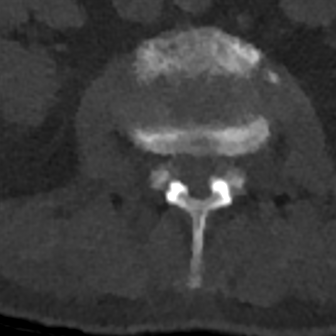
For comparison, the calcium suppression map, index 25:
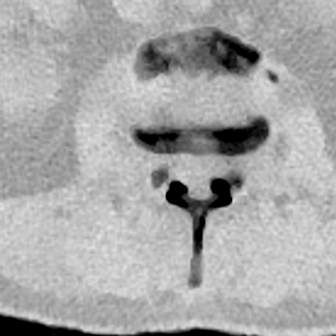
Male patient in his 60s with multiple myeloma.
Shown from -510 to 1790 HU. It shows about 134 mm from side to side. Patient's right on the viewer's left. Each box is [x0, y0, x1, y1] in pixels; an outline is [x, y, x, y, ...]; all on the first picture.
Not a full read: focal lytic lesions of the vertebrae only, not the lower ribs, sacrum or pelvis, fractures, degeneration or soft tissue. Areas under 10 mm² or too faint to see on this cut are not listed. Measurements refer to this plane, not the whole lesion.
First image: transverse CT image centered on the spine, virtual monoenergetic reconstruction at 40 keV; low-dose technique without contrast.
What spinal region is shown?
The slice lies in the lumbar spine.
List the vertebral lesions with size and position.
No lytic lesion was outlined on this cut.